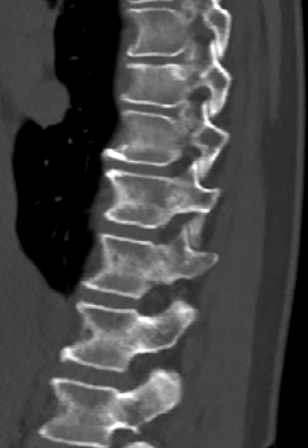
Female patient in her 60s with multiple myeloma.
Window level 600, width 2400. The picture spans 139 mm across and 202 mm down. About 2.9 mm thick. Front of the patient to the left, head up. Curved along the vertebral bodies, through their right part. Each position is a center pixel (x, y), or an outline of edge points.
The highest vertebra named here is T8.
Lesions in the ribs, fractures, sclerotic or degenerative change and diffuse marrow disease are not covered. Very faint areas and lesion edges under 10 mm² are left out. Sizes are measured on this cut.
Sagittal CT reformat of the spine, monoenergetic 40 keV image; non-contrast, dual-layer spectral CT.
The image shows T8 to L2.
Findings:
10 mm focal lytic lesion, at center (100, 316).
In all, one focal lytic lesion on this image.